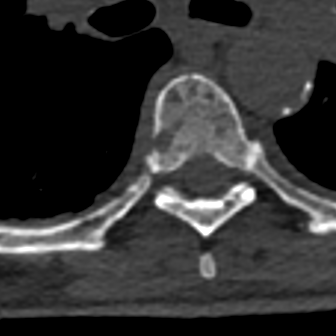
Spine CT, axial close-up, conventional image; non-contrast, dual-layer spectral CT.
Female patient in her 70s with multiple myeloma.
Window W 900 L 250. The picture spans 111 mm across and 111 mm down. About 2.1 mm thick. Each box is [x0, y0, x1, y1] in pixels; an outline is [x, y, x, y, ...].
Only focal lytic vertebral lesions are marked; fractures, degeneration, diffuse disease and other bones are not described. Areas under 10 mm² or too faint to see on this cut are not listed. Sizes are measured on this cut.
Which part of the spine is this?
The slice lies in the thoracic spine.
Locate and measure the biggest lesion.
Focal lytic lesion, 7 x 6 mm, at [153, 132, 171, 152].
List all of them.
- Focal lytic lesion, 7 x 6 mm, at [153, 132, 171, 152].
- Focal lytic lesion, 5 x 4 mm, at [167, 90, 181, 101].